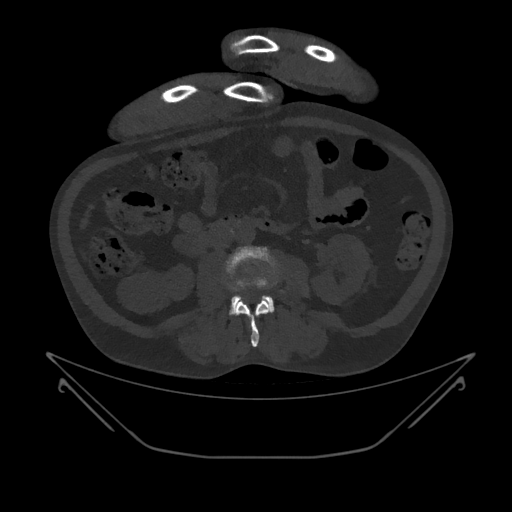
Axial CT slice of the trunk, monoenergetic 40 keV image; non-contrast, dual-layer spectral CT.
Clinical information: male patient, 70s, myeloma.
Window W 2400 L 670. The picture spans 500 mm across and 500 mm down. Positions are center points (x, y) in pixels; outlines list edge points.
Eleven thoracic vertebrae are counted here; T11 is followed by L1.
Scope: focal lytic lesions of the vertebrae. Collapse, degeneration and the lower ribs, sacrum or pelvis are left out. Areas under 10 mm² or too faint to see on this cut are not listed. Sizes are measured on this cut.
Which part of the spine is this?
Region: lumbar spine.
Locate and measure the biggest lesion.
No focal lytic lesion is marked on this image.